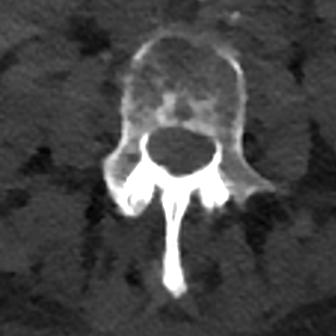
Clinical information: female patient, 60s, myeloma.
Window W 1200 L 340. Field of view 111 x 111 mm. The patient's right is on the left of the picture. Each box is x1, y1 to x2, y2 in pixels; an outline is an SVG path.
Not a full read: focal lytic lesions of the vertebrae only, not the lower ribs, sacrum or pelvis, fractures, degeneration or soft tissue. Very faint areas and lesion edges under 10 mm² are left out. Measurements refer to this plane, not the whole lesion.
Spine CT, axial close-up, monoenergetic 40 keV image; non-contrast, dual-layer spectral CT.
Lumbar spine.
Findings:
- Focal lytic lesion, 37 x 25 mm, seen as 2 separate areas, of which the first was measured, outline M172 36L184 38L194 47L208 44L236 72V116L230 125L221 126L219 113L213 109L219 101L218 89L206 91L205 99H196L178 83L162 89L158 105L151 104L149 94L134 98L133 73L143 65L158 70L154 46Z and x1=175 y1=101 x2=193 y2=120.